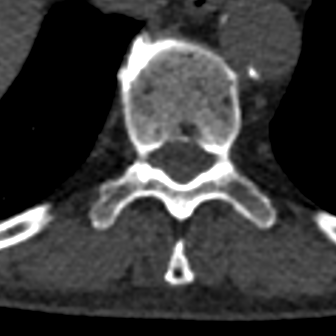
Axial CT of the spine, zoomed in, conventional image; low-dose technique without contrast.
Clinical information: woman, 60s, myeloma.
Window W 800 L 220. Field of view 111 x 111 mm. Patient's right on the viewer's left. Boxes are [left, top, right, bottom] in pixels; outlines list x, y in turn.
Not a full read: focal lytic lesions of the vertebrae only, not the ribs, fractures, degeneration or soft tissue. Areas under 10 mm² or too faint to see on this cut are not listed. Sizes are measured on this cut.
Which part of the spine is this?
The slice lies in the thoracic spine.
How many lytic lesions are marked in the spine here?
One focal lytic lesion.
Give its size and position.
0.7 x 0.4 cm focal lytic lesion, at [179, 123, 198, 136].